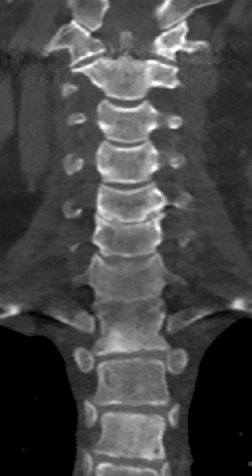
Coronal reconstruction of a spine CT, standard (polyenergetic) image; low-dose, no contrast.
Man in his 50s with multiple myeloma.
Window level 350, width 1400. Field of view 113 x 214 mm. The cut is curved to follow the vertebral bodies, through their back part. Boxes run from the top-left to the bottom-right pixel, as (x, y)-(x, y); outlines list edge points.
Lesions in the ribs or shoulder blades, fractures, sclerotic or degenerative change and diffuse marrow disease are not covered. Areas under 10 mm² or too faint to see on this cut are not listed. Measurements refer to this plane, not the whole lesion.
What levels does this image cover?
The image shows C1 to T4.
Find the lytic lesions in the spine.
1.0 x 0.7 cm focal lytic lesion, at (104, 305)-(119, 325).
1.0 x 0.7 cm focal lytic lesion, at (135, 305)-(157, 320).
0.6 x 0.3 cm focal lytic lesion, at (104, 372)-(110, 384).